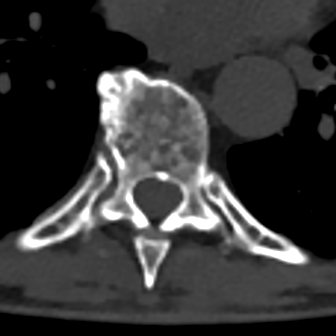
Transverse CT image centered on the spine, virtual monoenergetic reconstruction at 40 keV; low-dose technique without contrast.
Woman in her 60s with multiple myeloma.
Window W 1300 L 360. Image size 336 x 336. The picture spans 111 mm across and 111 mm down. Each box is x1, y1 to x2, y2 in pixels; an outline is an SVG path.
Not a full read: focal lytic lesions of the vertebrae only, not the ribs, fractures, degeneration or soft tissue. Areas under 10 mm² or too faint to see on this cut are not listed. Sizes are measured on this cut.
Region: thoracic spine.
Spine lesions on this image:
- Osteolytic lesion, 6 x 4 mm, seen as 2 separate areas, of which the first was measured, x1=183 y1=147 x2=200 y2=159 and x1=160 y1=131 x2=186 y2=141.